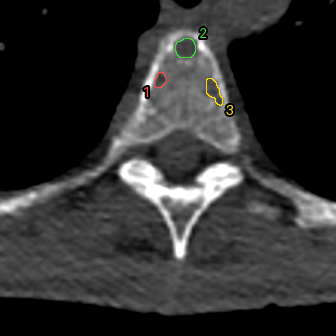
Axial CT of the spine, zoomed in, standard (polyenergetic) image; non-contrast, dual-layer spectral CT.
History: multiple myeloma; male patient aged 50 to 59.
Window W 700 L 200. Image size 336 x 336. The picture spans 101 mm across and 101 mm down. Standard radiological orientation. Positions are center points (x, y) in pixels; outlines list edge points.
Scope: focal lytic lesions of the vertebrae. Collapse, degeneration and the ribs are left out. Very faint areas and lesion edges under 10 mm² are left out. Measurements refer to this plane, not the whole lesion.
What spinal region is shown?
Region: thoracic spine.
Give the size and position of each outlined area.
1. 4 by 3 mm focal lytic lesion, at center (160, 79).
2. 6 by 5 mm focal lytic lesion, at center (185, 47).
3. 8 by 4 mm focal lytic lesion, at center (214, 91).